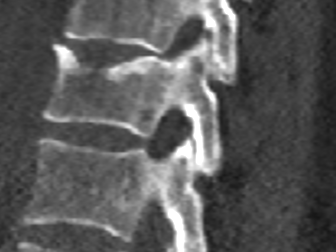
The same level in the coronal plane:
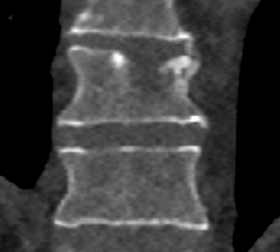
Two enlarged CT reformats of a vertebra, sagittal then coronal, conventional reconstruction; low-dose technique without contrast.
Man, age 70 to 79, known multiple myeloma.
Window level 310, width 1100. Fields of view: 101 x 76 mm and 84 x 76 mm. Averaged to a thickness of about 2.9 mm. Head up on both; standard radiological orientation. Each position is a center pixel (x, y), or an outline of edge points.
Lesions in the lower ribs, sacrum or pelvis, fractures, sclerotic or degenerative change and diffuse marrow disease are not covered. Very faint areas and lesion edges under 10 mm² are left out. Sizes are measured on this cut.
Region: thoracic spine.
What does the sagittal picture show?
No focal lytic lesion is marked on this image.
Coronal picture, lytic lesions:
No lytic lesion was outlined on this cut.